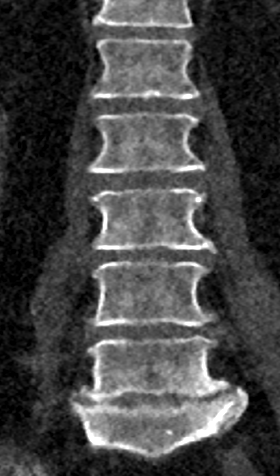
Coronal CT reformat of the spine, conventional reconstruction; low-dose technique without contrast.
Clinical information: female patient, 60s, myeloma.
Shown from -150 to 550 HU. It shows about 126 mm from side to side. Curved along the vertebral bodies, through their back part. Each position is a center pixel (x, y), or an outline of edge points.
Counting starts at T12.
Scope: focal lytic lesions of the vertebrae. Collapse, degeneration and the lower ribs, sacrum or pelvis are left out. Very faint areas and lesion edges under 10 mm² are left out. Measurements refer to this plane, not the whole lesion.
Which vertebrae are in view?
The image shows T12 to L5.
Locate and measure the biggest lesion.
Lytic lesion, 11 x 7 mm, at center (173, 129).
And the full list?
Lytic lesion, 6 x 4 mm, at center (116, 141).
Lytic lesion, 11 x 7 mm, at center (173, 129).